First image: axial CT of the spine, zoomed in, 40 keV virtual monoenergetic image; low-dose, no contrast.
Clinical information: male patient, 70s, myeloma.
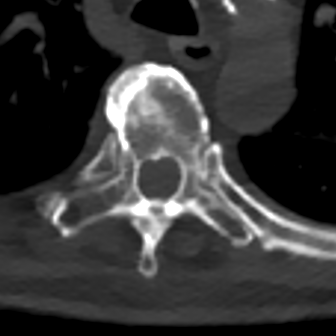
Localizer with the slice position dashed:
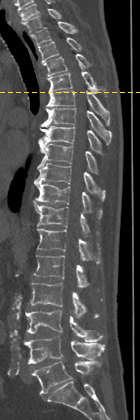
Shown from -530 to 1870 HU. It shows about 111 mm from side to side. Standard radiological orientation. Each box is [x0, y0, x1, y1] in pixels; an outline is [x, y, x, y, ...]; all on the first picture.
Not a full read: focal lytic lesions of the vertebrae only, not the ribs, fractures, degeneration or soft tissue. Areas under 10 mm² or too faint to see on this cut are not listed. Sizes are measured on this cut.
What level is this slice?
Levels in the slice: T4 and T5.
The vertebra's cross-section is at [54, 65, 251, 244].
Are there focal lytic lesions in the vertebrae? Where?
No lytic lesion is recorded on this cut.